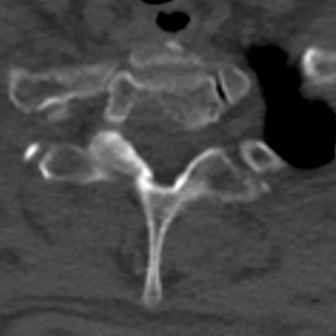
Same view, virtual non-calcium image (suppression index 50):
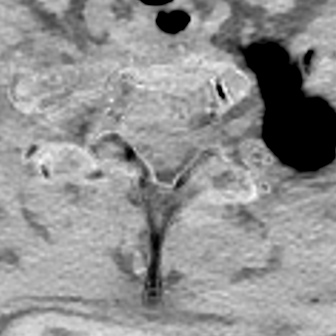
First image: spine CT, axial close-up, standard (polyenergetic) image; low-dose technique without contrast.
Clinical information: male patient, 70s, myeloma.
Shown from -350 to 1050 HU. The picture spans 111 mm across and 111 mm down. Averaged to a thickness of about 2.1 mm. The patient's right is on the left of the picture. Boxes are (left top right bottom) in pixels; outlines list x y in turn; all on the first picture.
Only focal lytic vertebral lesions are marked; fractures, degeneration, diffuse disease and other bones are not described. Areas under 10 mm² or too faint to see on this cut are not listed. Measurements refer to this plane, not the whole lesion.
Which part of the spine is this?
The slice lies in the cervical and thoracic spine.
Levels in the slice: C7, T1 and T2.
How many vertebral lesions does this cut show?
One lytic lesion.
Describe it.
- Lytic lesion, 7 mm, at (213 171 229 186).